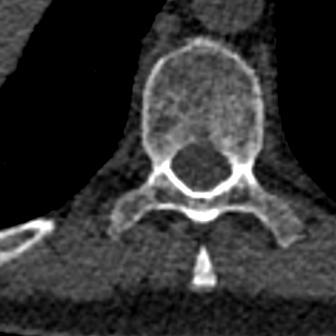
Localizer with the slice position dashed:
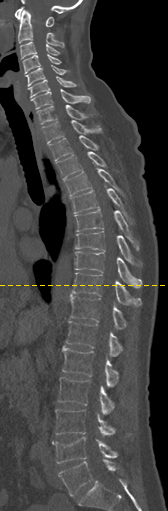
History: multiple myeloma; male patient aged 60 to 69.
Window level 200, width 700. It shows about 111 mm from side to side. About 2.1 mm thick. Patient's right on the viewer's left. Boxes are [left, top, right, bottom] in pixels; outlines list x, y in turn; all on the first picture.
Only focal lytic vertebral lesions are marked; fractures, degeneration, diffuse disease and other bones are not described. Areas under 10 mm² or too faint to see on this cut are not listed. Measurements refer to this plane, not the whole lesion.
Top picture: axial CT of the spine, zoomed in, conventional reconstruction; non-contrast, dual-layer spectral CT.
The slice cuts parts of T9 and T10.
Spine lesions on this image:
| Label | Size on this cut | Position |
|---|---|---|
| focal osteolytic lesion | 7 x 5 mm | [155, 116, 173, 131] |